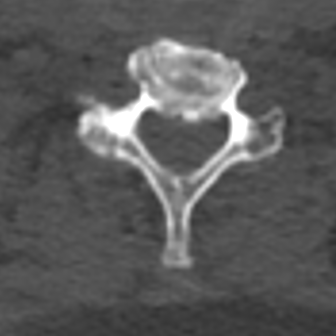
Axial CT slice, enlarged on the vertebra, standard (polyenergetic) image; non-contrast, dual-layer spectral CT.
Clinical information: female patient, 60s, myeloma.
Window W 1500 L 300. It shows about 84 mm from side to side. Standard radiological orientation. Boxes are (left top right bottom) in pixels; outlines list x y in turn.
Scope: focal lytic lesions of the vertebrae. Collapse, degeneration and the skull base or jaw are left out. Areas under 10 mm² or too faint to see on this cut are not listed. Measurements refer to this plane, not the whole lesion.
Cervical spine.
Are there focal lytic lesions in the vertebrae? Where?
No lytic lesion was outlined on this cut.